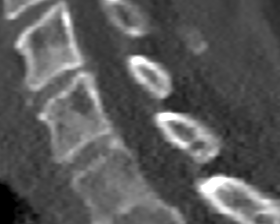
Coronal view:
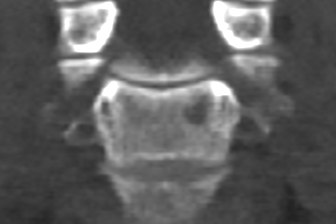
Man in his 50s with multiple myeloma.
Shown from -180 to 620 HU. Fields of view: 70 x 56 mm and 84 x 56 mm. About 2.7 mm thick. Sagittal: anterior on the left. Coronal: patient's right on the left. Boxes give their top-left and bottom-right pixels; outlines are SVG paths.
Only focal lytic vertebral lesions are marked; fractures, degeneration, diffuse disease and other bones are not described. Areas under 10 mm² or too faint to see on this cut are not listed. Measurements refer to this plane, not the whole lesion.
Spine CT, one level in sagittal and coronal reformats, virtual monoenergetic reconstruction at 80 keV; unenhanced low-dose dual-energy scan.
The pictures show the cervical and thoracic spine.
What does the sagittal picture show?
5 x 3 mm osteolytic lesion, at x1=33 y1=31 x2=46 y2=47. 9 x 5 mm osteolytic lesion, outline M78 87L83 88L90 100L92 119H86L73 108L70 97Z. Partly shown osteolytic lesion, at x1=145 y1=209 x2=174 y2=223.
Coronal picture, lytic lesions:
Osteolytic lesion, 8 x 6 mm, outline M202 95L208 100L206 114L201 125H193L185 116V107L193 105L195 98Z.
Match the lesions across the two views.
Sagittal x1=70 y1=87 x2=93 y2=119 matches coronal x1=185 y1=95 x2=208 y2=125; AP 6 mm, transverse 6 mm, craniocaudal 8 mm.